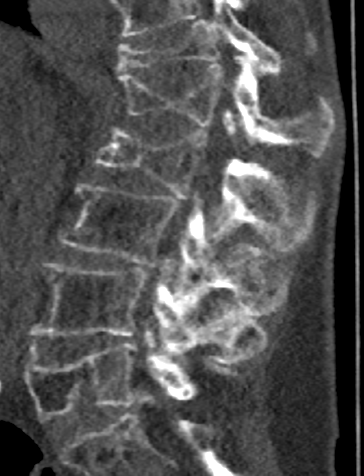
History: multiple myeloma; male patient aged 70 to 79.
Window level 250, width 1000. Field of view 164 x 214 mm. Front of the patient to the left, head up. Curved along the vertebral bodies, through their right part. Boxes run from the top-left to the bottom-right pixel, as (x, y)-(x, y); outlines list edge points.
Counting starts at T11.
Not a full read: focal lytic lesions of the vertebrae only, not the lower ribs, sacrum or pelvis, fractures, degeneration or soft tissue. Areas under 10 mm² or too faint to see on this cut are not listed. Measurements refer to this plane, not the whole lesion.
Spine CT, sagittal reformat, standard (polyenergetic) image; non-contrast, dual-layer spectral CT.
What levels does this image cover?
The image shows T11 to L5.
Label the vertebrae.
T11: (109, 0)-(247, 36)
T12: (118, 0)-(314, 74)
L1: (119, 56)-(334, 154)
L2: (96, 112)-(314, 249)
L3: (59, 185)-(286, 314)
L4: (31, 260)-(267, 364)
L5: (25, 333)-(195, 420)
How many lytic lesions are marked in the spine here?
Six lytic lesions.
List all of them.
- Partly shown lytic lesion, at (131, 0)-(147, 18); mean about -40 HU.
- 9 mm lytic lesion, at (179, 45)-(197, 54).
- 6 mm lytic lesion, at (126, 145)-(134, 155).
- 26 mm lytic lesion, outline (112, 204) (116, 207) (123, 204) (127, 214) (136, 214) (143, 217) (124, 221) (121, 224) (131, 228) (130, 233) (134, 234) (131, 239) (132, 242) (126, 246) (105, 246) (92, 242) (101, 238) (102, 233) (98, 227) (88, 225) (88, 218) (99, 216); mean about -40 HU.
- 26 mm lytic lesion, in 2 parts (size of the first), outline (86, 276) (93, 285) (89, 317) (84, 326) (75, 326) (73, 323) (71, 326) (61, 327) (57, 318) (62, 289) (66, 280) (72, 277) (82, 279) and (96, 281)-(108, 324); mean about -30 HU.
- 26 mm lytic lesion, outline (82, 368) (87, 370) (89, 379) (85, 380) (78, 376) (74, 380) (69, 391) (64, 396) (65, 405) (62, 408) (45, 409) (35, 391) (37, 381) (42, 380) (51, 373) (67, 373); mean about -60 HU.